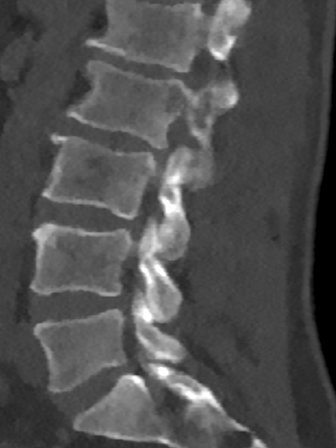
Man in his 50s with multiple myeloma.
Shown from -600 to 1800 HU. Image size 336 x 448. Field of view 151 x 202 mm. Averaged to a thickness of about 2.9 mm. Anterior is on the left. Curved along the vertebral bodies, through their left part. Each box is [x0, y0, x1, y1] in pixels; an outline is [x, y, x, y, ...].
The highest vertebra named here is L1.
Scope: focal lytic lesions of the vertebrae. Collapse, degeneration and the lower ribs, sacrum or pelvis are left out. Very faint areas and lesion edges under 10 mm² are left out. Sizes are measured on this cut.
Sagittal reconstruction of a spine CT, 40 keV virtual monoenergetic image; non-contrast, dual-layer spectral CT.
Levels shown: L1 to L5.
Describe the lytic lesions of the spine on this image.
Focal lytic lesion, 8 x 4 mm, at [88, 156, 102, 167].